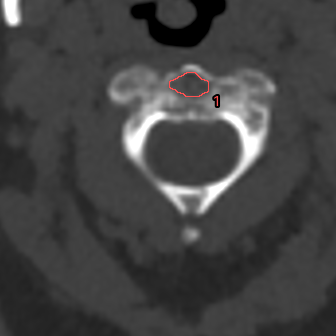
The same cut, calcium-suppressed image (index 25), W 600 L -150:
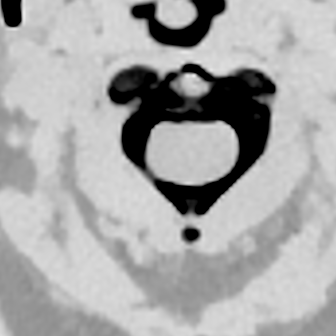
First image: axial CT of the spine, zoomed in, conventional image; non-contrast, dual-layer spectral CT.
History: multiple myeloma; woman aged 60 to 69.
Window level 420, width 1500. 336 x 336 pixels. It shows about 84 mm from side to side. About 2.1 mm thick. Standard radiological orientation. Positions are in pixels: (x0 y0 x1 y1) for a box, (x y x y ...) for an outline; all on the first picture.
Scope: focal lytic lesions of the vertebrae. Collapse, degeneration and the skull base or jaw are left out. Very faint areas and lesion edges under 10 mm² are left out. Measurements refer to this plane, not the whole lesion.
The slice passes through C2.
Vertebra: (107 65 274 240).
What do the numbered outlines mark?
1. 10 mm lytic lesion, at (170 73 207 95).